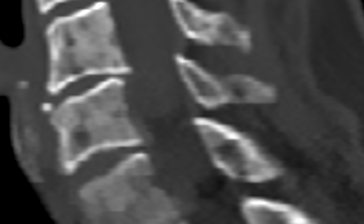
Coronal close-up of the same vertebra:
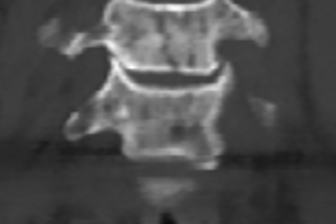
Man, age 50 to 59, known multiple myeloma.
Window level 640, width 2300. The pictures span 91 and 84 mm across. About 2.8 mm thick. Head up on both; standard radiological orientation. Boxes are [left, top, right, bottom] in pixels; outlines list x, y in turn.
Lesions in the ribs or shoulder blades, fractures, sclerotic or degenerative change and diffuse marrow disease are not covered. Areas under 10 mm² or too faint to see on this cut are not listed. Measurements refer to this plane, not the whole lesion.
Two enlarged CT reformats of a vertebra, sagittal then coronal, virtual monoenergetic reconstruction at 40 keV; unenhanced low-dose dual-energy scan.
Cervical and thoracic spine.
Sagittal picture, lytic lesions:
4 x 3 mm osteolytic lesion, at [73, 132, 87, 145].
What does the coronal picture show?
Osteolytic lesion, 7 x 3 mm, at [170, 127, 196, 140].
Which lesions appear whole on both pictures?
Sagittal [73, 132, 87, 145] matches coronal [170, 127, 196, 140]; AP 4 mm, transverse 7 mm, craniocaudal 3 mm.